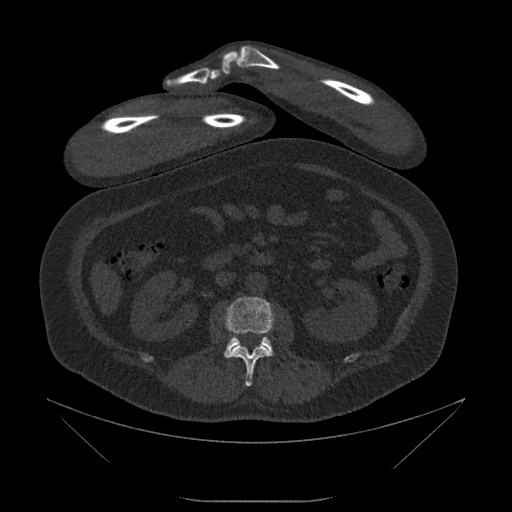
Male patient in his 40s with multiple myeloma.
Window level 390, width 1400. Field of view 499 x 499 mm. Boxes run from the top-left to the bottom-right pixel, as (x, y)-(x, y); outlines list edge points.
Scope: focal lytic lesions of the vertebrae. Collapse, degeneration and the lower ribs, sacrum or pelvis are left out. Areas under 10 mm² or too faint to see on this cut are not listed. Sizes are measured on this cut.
Axial CT slice of the trunk, conventional image; unenhanced low-dose dual-energy scan.
Region: lumbar spine.
Spine lesions on this image:
No lytic lesion was outlined on this cut.